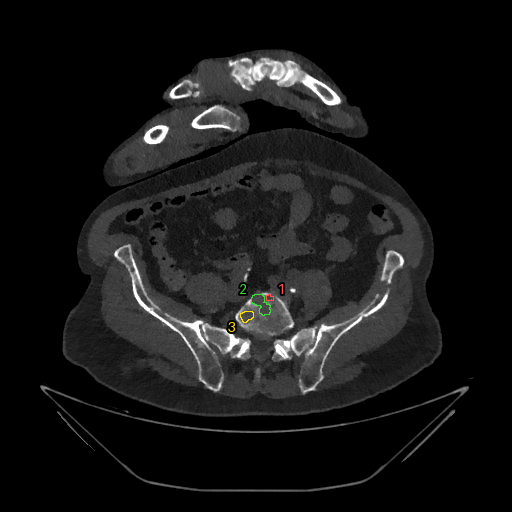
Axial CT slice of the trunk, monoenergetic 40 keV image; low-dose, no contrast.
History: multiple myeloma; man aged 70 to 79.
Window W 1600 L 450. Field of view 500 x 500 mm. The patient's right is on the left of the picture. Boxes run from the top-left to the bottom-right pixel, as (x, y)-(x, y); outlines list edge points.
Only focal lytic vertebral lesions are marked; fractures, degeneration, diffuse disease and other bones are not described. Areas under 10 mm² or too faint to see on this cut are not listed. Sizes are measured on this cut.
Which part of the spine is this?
Region: lumbar spine.
The vertebra's cross-section is at (235, 293)-(293, 360).
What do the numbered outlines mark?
1. 6 mm osteolytic lesion, at (267, 295)-(272, 299).
2. 23 mm osteolytic lesion, at (252, 295)-(269, 314).
3. 12 mm osteolytic lesion, at (241, 312)-(252, 321).